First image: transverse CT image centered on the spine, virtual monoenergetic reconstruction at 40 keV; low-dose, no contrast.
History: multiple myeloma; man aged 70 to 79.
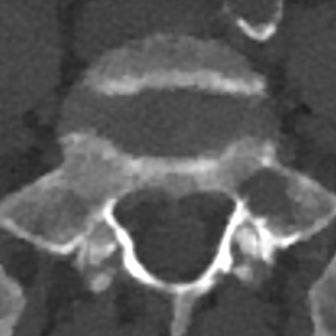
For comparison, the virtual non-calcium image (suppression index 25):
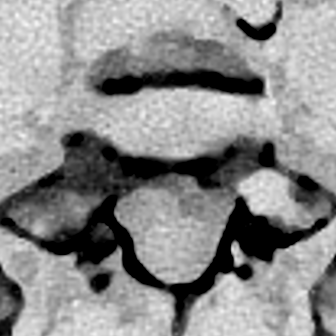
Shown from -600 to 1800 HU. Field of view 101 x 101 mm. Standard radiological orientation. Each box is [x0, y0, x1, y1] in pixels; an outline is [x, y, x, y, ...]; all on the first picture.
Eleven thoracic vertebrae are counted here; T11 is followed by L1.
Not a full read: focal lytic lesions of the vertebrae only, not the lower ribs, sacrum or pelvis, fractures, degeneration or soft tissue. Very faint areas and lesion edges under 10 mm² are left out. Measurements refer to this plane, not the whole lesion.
Lumbar spine.
Vertebra: [87, 33, 268, 289].
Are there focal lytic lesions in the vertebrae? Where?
No focal lytic lesion is marked on this image.